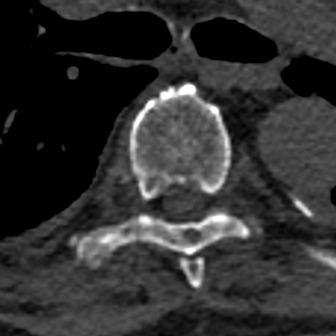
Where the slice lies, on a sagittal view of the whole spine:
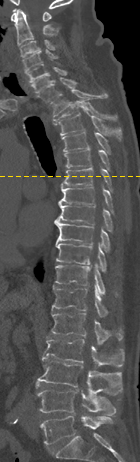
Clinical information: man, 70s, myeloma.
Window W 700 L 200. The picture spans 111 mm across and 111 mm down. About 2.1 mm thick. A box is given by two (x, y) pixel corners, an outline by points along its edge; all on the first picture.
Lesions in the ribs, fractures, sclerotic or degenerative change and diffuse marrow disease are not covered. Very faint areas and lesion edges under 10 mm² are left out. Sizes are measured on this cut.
Top picture: axial CT slice, enlarged on the vertebra, standard (polyenergetic) image; non-contrast, dual-layer spectral CT.
The slice cuts parts of T5 and T6.
Findings:
No focal lytic lesion is marked on this image.